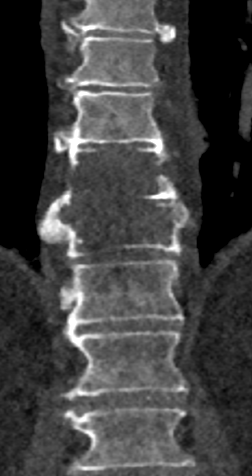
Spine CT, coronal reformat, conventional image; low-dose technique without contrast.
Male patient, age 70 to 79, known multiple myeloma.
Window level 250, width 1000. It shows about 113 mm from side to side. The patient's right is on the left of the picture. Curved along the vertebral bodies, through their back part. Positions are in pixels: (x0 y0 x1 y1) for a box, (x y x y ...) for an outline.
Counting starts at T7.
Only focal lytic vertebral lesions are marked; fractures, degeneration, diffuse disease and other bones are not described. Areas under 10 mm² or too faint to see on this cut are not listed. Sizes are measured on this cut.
Vertebrae in view: T7 to L2.
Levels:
T7: (74 0 163 32); T8: (67 37 159 86); T9: (65 90 162 147); T10: (61 147 176 197); T11: (45 149 188 257); T12: (67 260 183 328); L1: (65 328 187 398); L2: (64 407 192 469)
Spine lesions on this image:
52 x 44 mm focal lytic lesion, outline (123 149 155 155 157 191 140 197 172 209 151 227 152 237 92 249 87 246 93 241 79 233 82 221 65 222 58 213 75 194 79 154).
6 x 5 mm focal lytic lesion, at (110 266 120 276).